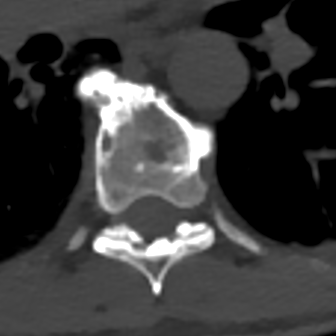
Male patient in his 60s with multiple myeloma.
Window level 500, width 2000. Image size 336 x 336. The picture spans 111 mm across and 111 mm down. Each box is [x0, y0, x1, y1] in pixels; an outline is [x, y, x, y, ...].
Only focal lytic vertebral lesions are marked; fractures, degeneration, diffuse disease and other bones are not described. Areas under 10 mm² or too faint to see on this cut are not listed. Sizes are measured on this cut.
Transverse CT image centered on the spine, virtual monoenergetic reconstruction at 40 keV; non-contrast, dual-layer spectral CT.
The slice lies in the thoracic spine.
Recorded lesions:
0.8 x 0.6 cm focal lytic lesion, at [144, 141, 166, 162].